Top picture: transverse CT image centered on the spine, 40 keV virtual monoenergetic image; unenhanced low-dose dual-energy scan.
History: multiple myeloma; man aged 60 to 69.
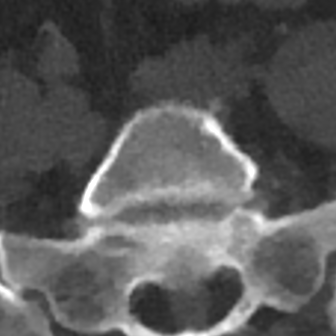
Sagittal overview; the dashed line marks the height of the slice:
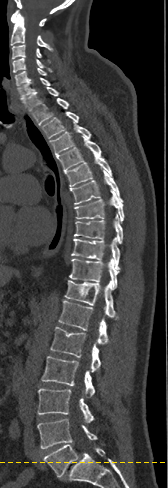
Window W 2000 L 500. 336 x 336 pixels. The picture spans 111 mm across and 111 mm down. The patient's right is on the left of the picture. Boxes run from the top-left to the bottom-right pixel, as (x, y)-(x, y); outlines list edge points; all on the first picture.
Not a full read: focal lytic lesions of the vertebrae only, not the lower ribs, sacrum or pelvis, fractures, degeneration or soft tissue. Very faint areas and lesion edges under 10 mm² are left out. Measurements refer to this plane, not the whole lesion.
The slice passes through L5.
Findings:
No lytic lesion was outlined on this cut.